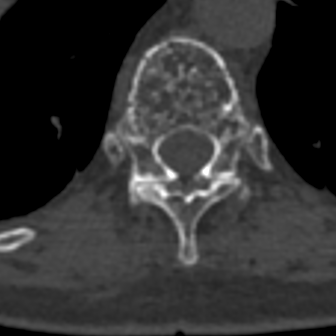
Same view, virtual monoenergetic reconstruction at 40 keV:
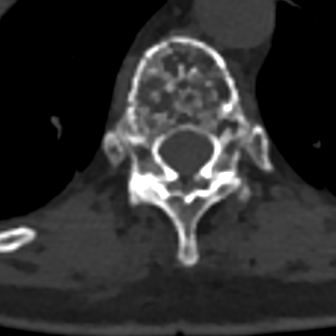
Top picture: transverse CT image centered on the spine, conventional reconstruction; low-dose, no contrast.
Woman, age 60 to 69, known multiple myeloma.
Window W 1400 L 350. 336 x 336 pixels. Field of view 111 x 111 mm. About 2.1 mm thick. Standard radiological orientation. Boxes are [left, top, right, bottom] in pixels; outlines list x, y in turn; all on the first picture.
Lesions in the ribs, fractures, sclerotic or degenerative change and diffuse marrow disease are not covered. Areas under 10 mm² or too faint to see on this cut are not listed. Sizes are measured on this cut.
Thoracic spine.
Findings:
18 by 8 mm osteolytic lesion, in 2 parts (size of the first), outline [174, 51, 188, 51, 192, 54, 203, 51, 213, 61, 215, 70, 203, 73, 197, 65, 185, 69, 184, 64, 180, 62, 174, 76, 164, 69, 161, 61, 162, 57] and outline [150, 78, 159, 78, 163, 82, 162, 90, 174, 93, 172, 114, 165, 110, 150, 112, 149, 108, 138, 100, 137, 89, 141, 81].
6 by 4 mm osteolytic lesion, at [217, 119, 233, 133].